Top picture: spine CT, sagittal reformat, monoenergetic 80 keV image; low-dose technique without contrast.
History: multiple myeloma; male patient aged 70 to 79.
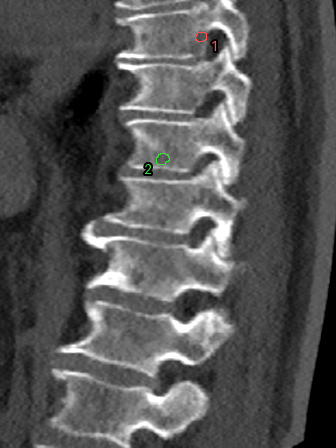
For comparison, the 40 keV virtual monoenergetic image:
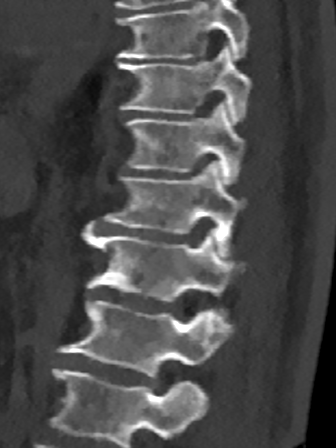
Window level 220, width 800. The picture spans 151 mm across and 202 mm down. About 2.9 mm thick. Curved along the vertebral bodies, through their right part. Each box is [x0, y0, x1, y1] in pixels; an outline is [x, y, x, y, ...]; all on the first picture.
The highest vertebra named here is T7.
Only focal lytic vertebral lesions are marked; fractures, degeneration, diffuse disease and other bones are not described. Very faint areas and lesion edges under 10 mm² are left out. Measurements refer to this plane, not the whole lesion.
Levels shown: T7 to L2.
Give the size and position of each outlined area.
1. Lytic lesion, 5 x 3 mm, at [196, 33, 205, 40].
2. Lytic lesion, 6 x 4 mm, at [157, 154, 168, 163].